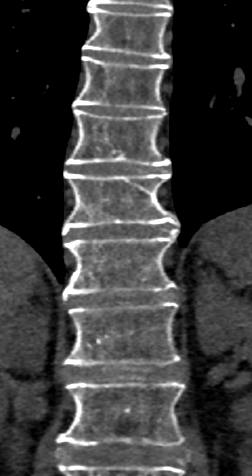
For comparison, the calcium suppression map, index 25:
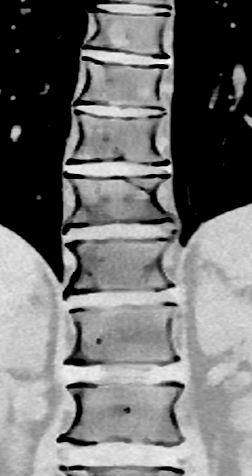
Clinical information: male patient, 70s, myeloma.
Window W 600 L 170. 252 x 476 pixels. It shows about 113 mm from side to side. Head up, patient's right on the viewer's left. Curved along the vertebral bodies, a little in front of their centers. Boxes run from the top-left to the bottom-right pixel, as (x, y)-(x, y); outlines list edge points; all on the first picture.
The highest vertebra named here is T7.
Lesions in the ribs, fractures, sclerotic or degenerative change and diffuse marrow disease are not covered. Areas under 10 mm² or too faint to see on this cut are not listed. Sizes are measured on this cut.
First image: coronal reconstruction of a spine CT, conventional reconstruction; unenhanced low-dose dual-energy scan.
Vertebrae in view: T7 to L3.
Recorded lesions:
1.2 x 0.8 cm focal osteolytic lesion, at (107, 21)-(126, 46); attenuation near 50 HU. Focal osteolytic lesion, 0.4 x 0.3 cm, at (141, 89)-(148, 97).
Summary: two focal osteolytic lesions. The largest measures 1.2 x 0.8 cm.